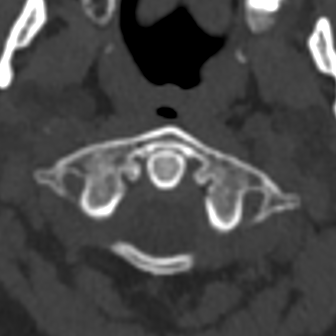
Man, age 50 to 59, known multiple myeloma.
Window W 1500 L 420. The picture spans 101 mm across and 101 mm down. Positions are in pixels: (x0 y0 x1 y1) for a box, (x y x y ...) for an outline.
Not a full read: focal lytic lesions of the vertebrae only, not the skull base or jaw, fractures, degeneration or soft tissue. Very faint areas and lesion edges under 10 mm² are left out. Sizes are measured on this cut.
Spine CT, axial close-up, conventional reconstruction; unenhanced low-dose dual-energy scan.
Levels in the slice: C1 and C2.
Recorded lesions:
No focal lytic lesion is marked on this image.